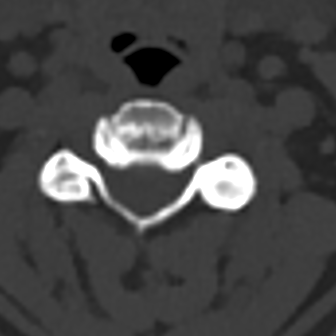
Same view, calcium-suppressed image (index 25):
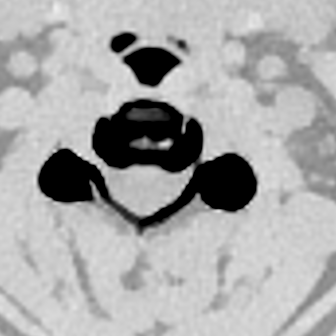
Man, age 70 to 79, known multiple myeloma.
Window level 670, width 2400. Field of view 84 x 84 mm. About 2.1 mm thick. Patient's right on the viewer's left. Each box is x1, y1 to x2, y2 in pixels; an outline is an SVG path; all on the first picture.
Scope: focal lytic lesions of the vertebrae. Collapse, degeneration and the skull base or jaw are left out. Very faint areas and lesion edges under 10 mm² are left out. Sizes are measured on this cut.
Top picture: axial CT of the spine, zoomed in, monoenergetic 40 keV image; unenhanced low-dose dual-energy scan.
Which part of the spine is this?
Cervical spine.
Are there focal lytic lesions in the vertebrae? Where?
No lytic lesion was outlined on this cut.